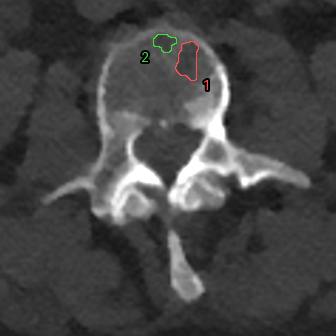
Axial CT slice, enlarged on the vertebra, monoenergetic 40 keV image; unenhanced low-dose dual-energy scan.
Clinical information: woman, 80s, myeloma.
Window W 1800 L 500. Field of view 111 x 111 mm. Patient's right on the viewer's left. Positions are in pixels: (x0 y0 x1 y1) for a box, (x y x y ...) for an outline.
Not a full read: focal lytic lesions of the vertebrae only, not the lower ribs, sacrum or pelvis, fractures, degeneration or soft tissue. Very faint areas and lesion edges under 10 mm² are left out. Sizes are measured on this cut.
Lumbar spine.
Levels in the slice: L2 and L3.
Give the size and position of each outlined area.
1. Osteolytic lesion, 12 mm, at (176 42 197 79).
2. Osteolytic lesion, 7 mm, at (154 35 175 51).